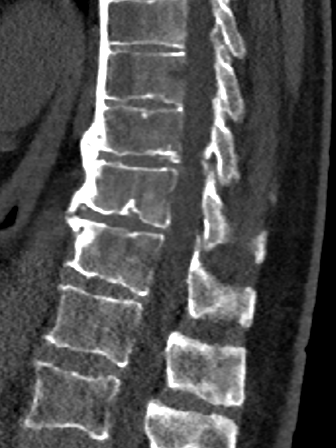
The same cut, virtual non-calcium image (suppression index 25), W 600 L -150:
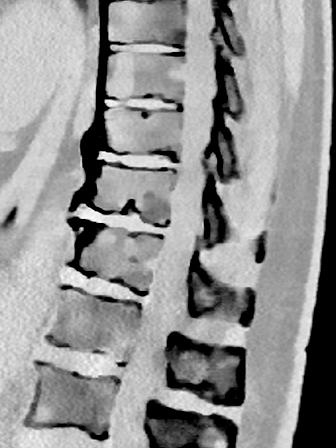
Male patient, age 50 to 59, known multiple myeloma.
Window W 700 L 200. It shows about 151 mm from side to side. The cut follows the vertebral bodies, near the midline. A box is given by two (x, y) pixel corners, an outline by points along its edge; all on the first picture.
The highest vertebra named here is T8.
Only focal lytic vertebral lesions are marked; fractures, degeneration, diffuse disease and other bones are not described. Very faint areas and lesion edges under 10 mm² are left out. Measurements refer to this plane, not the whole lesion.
First image: sagittal CT reformat of the spine, conventional image; low-dose, no contrast.
Vertebrae in view: T8 to L2.
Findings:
20 x 14 mm focal lytic lesion, at (108, 1)-(138, 40); mean about 50 HU. 20 x 12 mm focal lytic lesion, at (106, 53)-(133, 96); mean about 40 HU.
In all, two focal lytic lesions on this image.